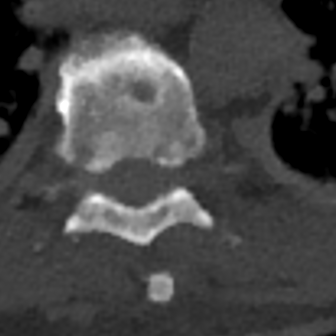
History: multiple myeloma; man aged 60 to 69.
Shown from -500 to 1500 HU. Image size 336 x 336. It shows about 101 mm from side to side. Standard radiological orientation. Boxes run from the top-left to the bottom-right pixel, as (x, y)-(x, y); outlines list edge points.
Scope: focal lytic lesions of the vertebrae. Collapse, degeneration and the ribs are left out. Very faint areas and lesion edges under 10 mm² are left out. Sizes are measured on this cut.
Axial CT slice, enlarged on the vertebra, 40 keV virtual monoenergetic image; low-dose, no contrast.
Thoracic spine.
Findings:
6 x 5 mm osteolytic lesion, at (76, 145)-(94, 163).
Summary: one osteolytic lesion.